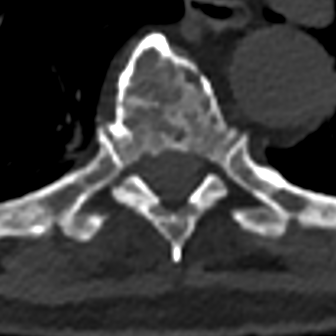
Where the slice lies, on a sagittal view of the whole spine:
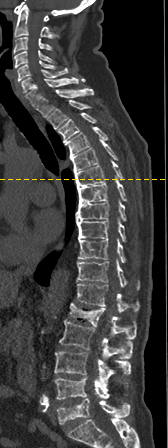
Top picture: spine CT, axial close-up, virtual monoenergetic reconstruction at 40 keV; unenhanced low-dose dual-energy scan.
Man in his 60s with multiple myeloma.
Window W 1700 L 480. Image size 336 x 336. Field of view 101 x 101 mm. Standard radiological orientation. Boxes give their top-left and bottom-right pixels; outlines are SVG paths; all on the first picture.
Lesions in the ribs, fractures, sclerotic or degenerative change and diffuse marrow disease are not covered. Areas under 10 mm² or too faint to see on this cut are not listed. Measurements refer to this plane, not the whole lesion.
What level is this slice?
Levels in the slice: T6 and T7.
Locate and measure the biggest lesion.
18 x 12 mm focal osteolytic lesion, outline M150 50L157 54V60H153L150 67L143 66L138 79L164 84L167 90V103L163 109L156 99H152L150 93L142 98L137 95L126 96V91L135 87V83L129 78L135 74L139 58Z.
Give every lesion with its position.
18 x 12 mm focal osteolytic lesion, outline M150 50L157 54V60H153L150 67L143 66L138 79L164 84L167 90V103L163 109L156 99H152L150 93L142 98L137 95L126 96V91L135 87V83L129 78L135 74L139 58Z.
5 x 4 mm focal osteolytic lesion, at x1=172 y1=128 x2=186 y2=140.
6 x 4 mm focal osteolytic lesion, at x1=184 y1=70 x2=200 y2=85.